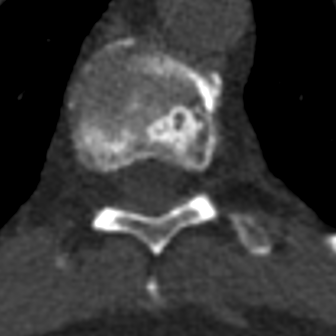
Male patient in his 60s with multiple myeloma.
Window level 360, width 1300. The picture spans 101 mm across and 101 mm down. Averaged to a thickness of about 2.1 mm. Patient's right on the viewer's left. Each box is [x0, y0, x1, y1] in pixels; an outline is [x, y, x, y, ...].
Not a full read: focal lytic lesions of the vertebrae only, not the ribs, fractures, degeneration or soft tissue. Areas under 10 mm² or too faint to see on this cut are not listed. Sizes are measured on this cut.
Axial CT of the spine, zoomed in, standard (polyenergetic) image; low-dose, no contrast.
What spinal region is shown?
The slice lies in the thoracic spine.
The vertebra's cross-section is at [60, 58, 270, 263].
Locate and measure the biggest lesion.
No lytic lesion is recorded on this cut.